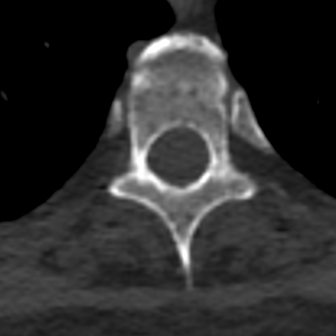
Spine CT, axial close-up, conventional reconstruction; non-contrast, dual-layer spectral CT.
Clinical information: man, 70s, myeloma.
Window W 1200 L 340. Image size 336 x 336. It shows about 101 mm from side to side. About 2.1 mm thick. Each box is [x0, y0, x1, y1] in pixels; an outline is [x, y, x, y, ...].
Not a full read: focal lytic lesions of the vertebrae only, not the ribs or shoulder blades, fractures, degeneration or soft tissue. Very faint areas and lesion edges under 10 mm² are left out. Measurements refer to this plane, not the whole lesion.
Thoracic spine.
The vertebra's cross-section is at [108, 73, 259, 266].
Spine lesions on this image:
No lytic lesion was outlined on this cut.